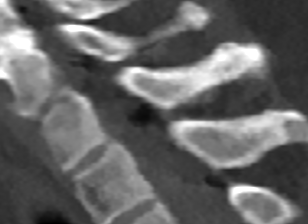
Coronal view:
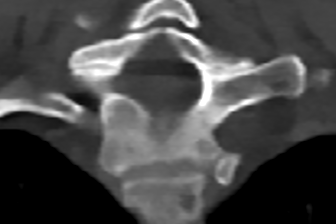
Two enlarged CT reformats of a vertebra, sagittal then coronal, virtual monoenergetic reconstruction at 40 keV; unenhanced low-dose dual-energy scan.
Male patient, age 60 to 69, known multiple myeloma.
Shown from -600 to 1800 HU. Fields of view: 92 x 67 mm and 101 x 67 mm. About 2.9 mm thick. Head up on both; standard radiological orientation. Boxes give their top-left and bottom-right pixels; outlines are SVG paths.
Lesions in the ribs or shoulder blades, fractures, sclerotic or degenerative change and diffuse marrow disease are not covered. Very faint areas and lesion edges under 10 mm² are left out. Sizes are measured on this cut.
Cervical and thoracic spine.
The pictures are centered on T1. Neighbors in view: C6, C7, T2 and T3.
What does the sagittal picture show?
No lytic lesion was outlined on this cut.
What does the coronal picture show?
No lytic lesion was outlined on this cut.